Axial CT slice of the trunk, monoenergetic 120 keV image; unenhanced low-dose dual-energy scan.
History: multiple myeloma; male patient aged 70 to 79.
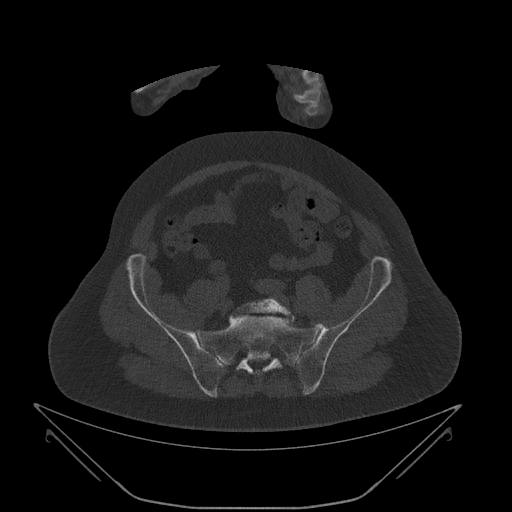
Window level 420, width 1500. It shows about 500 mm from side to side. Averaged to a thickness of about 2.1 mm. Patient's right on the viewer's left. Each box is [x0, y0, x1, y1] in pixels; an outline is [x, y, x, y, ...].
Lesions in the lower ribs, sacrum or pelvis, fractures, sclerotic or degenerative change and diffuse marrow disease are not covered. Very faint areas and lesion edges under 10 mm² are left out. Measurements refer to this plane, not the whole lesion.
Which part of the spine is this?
Lumbar spine.
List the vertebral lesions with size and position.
No focal lytic lesion is marked on this image.